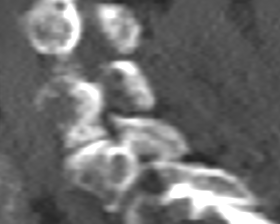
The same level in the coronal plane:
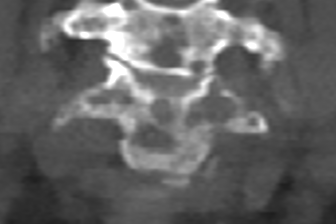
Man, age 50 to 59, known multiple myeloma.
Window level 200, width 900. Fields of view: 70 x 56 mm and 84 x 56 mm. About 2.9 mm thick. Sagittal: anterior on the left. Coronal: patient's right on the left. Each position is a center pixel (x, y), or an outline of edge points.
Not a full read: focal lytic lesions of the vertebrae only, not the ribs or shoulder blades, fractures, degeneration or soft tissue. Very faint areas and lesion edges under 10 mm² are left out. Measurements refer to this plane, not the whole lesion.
Two enlarged CT reformats of a vertebra, sagittal then coronal, virtual monoenergetic reconstruction at 80 keV; low-dose technique without contrast.
Cervical and thoracic spine.
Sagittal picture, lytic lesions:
[{"label": "osteolytic lesion", "size": "8 x 6 mm", "location": "outline (61, 91) (70, 98) (74, 113) (63, 123) (55, 121) (48, 111) (49, 101)"},
{"label": "osteolytic lesion", "size": "10 x 5 mm", "location": "in 2 parts (size of the first), outline (89, 167) (98, 171) (102, 188) (113, 192) (112, 200) (103, 201) (104, 195) (93, 183) (81, 180) and center (118, 166)"}]
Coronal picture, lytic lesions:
[{"label": "osteolytic lesion", "size": "9 x 7 mm", "location": "outline (164, 39) (184, 40) (184, 44) (175, 51) (180, 61) (174, 67) (157, 63) (151, 54)"},
{"label": "osteolytic lesion", "size": "8 x 6 mm", "location": "in 2 parts (size of the first), outline (149, 123) (169, 137) (168, 148) (154, 149) (140, 141) (144, 135) (143, 127) and outline (157, 99) (167, 101) (172, 107) (171, 122) (158, 123) (151, 109)"},
{"label": "osteolytic lesion", "size": "13 x 8 mm", "location": "outline (212, 91) (230, 99) (231, 109) (222, 122) (203, 120) (197, 126) (189, 126) (186, 119) (190, 107)"}]
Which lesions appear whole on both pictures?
The lesion at center (61, 107) (sagittal) is the one at center (208, 109) (coronal): 7 mm front to back, 11 mm side to side, 9 mm tall.